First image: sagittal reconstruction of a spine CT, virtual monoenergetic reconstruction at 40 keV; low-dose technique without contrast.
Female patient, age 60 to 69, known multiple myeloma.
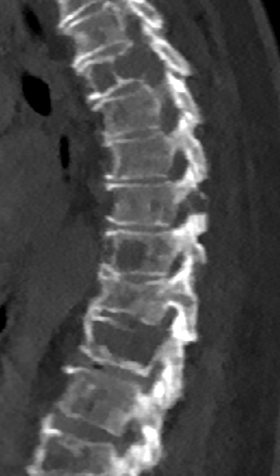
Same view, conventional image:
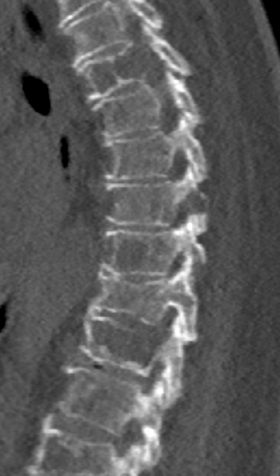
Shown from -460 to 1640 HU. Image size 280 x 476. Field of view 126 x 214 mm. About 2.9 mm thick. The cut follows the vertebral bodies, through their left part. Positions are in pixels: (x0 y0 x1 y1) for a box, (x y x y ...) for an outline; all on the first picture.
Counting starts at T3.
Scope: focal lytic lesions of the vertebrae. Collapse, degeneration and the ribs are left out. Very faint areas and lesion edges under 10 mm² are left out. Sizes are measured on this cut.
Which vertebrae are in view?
Vertebrae in view: T3 to L1.
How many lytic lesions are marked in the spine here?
Ten focal osteolytic lesions.
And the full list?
- Focal osteolytic lesion, partly visible, at (69 0 83 8).
- Focal osteolytic lesion, 1.7 x 1.2 cm, outline (107 8 114 11 117 24 112 23 110 25 98 27 98 29 104 33 104 39 101 42 82 29 82 22 86 22 91 18 107 18 111 14).
- Focal osteolytic lesion, 2.6 x 1.4 cm, outline (131 48 136 48 141 58 141 74 138 77 115 77 113 84 103 91 99 91 96 79 92 76 92 67 95 64 112 64 119 56 128 55).
- Focal osteolytic lesion, 1.0 x 0.7 cm, at (110 104 128 125).
- Focal osteolytic lesion, 0.5 x 0.4 cm, at (150 200 158 210).
- Focal osteolytic lesion, 1.5 x 1.3 cm, at (116 240 145 269).
- Focal osteolytic lesion, 0.8 x 0.4 cm, at (118 296 134 306).
- Focal osteolytic lesion, 3.1 x 1.4 cm, outline (95 321 122 330 141 332 145 342 152 348 152 354 147 364 144 365 138 360 131 360 125 356 114 355 105 344 97 344 94 341 93 323).
- Focal osteolytic lesion, 1.2 x 0.5 cm, at (88 388 106 410).
- Focal osteolytic lesion, 2.3 x 1.1 cm, at (42 448 91 471).